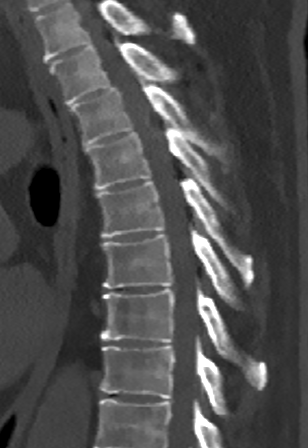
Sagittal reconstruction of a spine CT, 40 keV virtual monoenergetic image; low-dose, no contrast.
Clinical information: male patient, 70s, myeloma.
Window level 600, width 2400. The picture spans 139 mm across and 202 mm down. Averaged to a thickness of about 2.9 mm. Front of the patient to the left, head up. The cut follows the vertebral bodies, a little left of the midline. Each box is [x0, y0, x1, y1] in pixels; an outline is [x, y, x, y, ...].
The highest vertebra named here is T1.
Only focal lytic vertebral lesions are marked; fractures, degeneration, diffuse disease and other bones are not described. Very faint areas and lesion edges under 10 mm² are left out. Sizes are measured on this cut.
Vertebrae in view: T1 to T10.
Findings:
- Osteolytic lesion, 6 by 6 mm, at [117, 299, 129, 312].